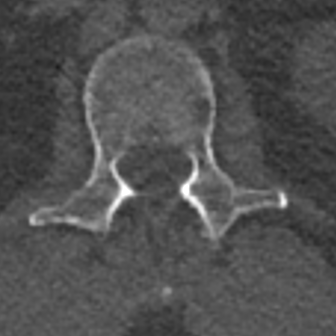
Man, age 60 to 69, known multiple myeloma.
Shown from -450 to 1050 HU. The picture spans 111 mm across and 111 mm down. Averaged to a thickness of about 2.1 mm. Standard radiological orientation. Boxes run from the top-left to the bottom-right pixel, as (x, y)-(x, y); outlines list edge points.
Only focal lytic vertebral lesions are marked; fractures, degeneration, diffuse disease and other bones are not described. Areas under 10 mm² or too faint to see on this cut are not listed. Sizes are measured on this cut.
Axial CT of the spine, zoomed in, conventional reconstruction; low-dose, no contrast.
Lumbar spine.
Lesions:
Lytic lesion, 8 by 5 mm, at (194, 98)-(209, 123).
Summary: one lytic lesion.